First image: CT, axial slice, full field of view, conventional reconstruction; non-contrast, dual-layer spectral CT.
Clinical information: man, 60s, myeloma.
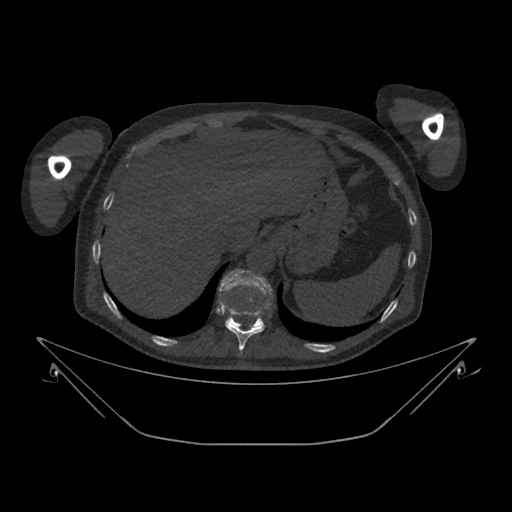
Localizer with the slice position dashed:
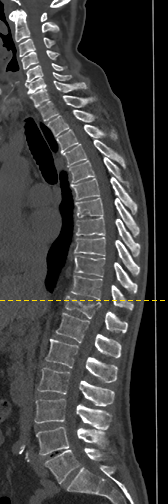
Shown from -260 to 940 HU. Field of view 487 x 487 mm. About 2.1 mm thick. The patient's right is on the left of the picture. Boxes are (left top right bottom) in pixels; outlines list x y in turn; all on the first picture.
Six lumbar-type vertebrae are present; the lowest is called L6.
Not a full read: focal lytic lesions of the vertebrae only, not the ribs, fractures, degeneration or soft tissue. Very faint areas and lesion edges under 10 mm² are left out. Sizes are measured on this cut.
The slice cuts parts of T11 and T12.
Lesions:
No focal lytic lesion is marked on this image.